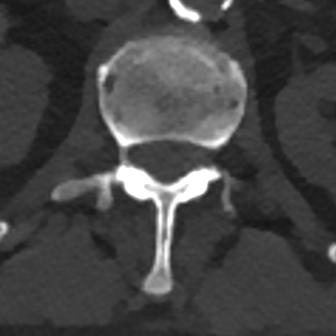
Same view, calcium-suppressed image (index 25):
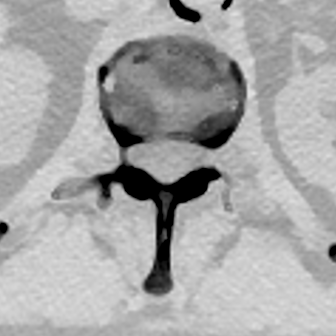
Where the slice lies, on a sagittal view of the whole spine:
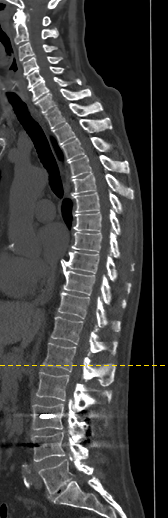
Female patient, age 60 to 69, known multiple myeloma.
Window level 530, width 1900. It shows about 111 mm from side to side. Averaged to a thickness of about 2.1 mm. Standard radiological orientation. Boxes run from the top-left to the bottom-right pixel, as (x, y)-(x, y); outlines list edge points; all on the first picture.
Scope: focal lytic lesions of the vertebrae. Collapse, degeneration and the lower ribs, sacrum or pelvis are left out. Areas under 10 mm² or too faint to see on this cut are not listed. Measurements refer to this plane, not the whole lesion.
Top picture: axial CT slice, enlarged on the vertebra, 40 keV virtual monoenergetic image; unenhanced low-dose dual-energy scan.
Level: L1.
The vertebra's cross-section is at (54, 38)-(246, 293).
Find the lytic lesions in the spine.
5 x 3 mm lytic lesion, at (105, 76)-(114, 90).
Total: one lytic lesion.